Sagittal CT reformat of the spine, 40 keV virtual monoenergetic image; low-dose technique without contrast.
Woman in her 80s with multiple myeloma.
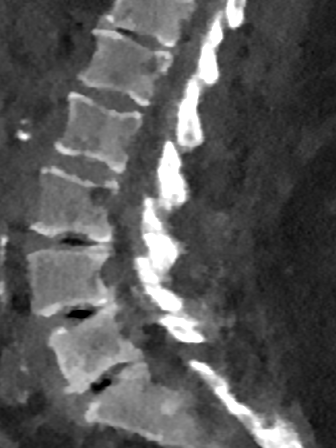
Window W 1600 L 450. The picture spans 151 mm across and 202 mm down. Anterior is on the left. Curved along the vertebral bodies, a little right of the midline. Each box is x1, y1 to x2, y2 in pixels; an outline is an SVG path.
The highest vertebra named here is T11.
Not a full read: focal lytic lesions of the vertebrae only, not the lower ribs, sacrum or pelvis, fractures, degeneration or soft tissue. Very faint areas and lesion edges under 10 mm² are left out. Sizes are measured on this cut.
Vertebrae in view: T11 to L5.
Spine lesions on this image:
- 10 x 8 mm osteolytic lesion, at x1=89 y1=187 x2=109 y2=205.